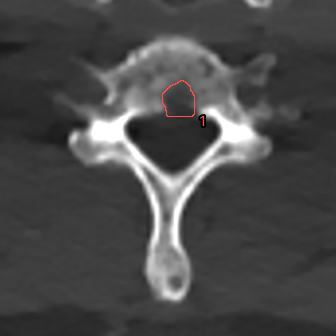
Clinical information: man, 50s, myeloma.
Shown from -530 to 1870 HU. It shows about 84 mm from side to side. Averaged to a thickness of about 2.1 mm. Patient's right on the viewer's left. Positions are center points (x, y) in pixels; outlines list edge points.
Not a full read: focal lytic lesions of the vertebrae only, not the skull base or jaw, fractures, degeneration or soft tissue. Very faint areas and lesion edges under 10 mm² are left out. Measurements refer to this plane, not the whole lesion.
Axial CT slice, enlarged on the vertebra, monoenergetic 40 keV image; unenhanced low-dose dual-energy scan.
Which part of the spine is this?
The slice lies in the cervical spine.
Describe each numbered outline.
1. 9 x 8 mm osteolytic lesion, at center (178, 98).